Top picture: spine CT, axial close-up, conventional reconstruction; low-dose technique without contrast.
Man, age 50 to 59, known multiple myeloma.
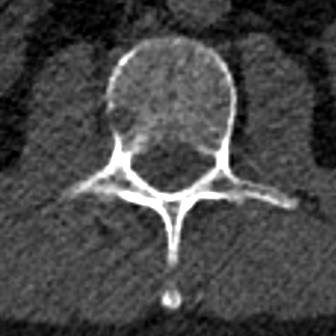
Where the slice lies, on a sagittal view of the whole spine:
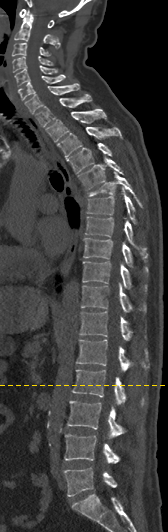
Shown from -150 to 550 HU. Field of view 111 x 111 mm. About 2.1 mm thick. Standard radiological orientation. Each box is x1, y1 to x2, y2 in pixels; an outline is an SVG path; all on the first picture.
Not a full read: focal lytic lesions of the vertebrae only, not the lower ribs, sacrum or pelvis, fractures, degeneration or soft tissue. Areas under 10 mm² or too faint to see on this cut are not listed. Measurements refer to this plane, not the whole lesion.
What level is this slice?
This is L2.
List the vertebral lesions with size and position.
9 x 8 mm osteolytic lesion, at x1=109 y1=107 x2=135 y2=132.